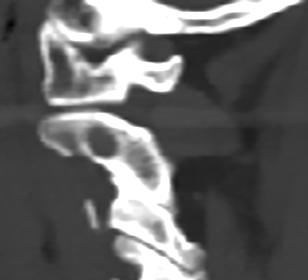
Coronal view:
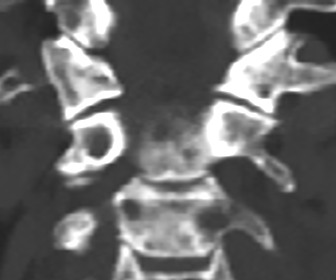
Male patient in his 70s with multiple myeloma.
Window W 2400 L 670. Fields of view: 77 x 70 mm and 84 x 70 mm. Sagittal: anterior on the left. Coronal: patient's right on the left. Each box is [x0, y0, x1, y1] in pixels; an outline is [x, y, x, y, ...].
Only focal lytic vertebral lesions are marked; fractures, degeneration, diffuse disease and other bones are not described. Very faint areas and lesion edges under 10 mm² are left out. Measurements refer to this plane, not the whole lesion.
Two enlarged CT reformats of a vertebra, sagittal then coronal, virtual monoenergetic reconstruction at 40 keV; unenhanced low-dose dual-energy scan.
The pictures show the cervical spine.
Centered on C2. Neighbors in view: C1, C3 and C4.
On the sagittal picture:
8 mm focal osteolytic lesion, at [88, 128, 114, 155].
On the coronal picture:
Focal osteolytic lesion, 6 mm, at [89, 132, 108, 155]. Focal osteolytic lesion, 5 mm, at [124, 199, 139, 217]. 8 mm focal osteolytic lesion, at [199, 209, 229, 232].
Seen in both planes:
Sagittal [88, 128, 114, 155] matches coronal [89, 132, 108, 155]; AP 7 mm, transverse 5 mm, craniocaudal 7 mm.